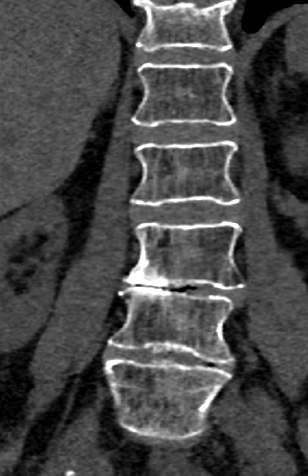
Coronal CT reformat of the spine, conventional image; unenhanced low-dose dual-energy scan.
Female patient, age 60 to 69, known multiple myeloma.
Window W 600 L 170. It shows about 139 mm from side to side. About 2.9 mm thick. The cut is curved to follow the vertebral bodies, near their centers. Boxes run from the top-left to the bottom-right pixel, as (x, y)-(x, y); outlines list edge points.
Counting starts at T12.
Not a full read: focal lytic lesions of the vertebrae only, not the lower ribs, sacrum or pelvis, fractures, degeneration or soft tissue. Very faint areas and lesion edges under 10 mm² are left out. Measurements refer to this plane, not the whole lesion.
The image shows T12 to L5.
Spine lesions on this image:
- 1.3 x 0.7 cm focal osteolytic lesion, at (153, 93)-(180, 108).
- 1.0 x 0.6 cm focal osteolytic lesion, at (158, 157)-(171, 175).
- 0.8 x 0.6 cm focal osteolytic lesion, in 2 parts (size of the first), (158, 230)-(170, 247) and (147, 228)-(151, 239).
- 0.6 x 0.4 cm focal osteolytic lesion, at (232, 272)-(241, 283).
- 0.4 x 0.4 cm focal osteolytic lesion, at (127, 370)-(135, 378).
- 0.5 x 0.4 cm focal osteolytic lesion, at (145, 376)-(154, 387).
- 0.5 x 0.2 cm focal osteolytic lesion, at (188, 379)-(199, 383).